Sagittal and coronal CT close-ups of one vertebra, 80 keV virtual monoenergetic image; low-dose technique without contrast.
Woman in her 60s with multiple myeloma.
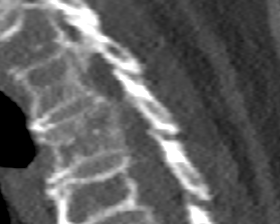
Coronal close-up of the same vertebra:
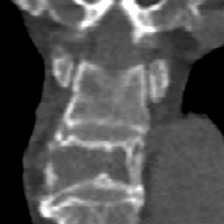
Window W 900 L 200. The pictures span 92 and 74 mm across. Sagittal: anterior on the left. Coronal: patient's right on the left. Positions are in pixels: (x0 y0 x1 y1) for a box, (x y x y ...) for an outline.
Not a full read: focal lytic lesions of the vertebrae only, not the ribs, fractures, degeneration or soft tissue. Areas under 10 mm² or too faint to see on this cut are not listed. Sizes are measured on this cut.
Region: thoracic spine.
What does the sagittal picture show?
16 x 13 mm lytic lesion, at (8 8 53 50).
17 x 12 mm lytic lesion, outline (53 63 63 68 62 75 54 81 55 85 62 88 62 98 43 111 40 101 44 93 51 91 51 86 31 84 28 76 33 70 47 69).
6 x 4 mm lytic lesion, at (60 144 74 160).
8 x 5 mm lytic lesion, at (87 113 107 130).
Partly shown lytic lesion, at (69 174 124 223).
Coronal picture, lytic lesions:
8 x 6 mm lytic lesion, at (82 75 103 96).
5 x 3 mm lytic lesion, at (125 86 135 100).
27 x 13 mm lytic lesion, at (52 146 128 184).
Partly shown lytic lesion, at (106 207 125 223).
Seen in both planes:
Sagittal (60 144 74 160) matches coronal (125 86 135 100); AP 5 mm, transverse 3 mm, craniocaudal 5 mm.
Sagittal (87 113 107 130) matches coronal (82 75 103 96); AP 7 mm, transverse 7 mm, craniocaudal 7 mm.